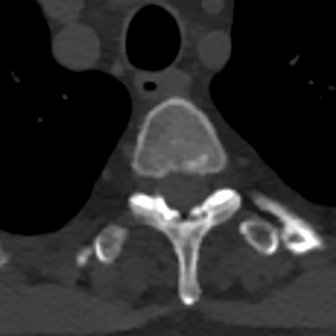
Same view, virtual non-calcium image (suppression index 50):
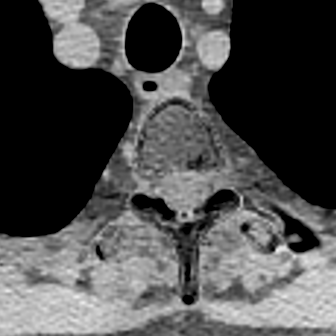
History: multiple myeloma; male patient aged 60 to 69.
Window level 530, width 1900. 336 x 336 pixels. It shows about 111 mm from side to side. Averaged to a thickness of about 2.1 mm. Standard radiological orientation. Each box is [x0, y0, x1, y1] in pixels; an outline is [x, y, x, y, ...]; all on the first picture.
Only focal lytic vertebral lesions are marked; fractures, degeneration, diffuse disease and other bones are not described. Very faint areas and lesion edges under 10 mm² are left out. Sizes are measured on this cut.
First image: axial CT of the spine, zoomed in, monoenergetic 40 keV image; low-dose technique without contrast.
Thoracic spine.
The vertebra's cross-section is at [132, 96, 239, 303].
Lesions:
No lytic lesion was outlined on this cut.